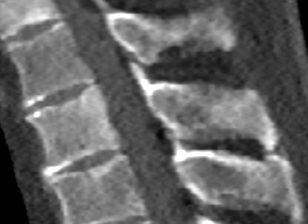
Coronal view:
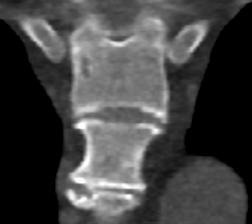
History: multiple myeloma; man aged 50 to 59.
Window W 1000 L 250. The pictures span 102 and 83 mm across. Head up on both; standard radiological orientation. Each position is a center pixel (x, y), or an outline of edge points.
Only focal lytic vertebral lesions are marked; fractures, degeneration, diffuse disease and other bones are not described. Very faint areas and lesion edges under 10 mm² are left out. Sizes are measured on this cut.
Two enlarged CT reformats of a vertebra, sagittal then coronal, conventional image; unenhanced low-dose dual-energy scan.
The pictures show the thoracic spine.
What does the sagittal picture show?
| Label | Size on this cut | Position |
|---|---|---|
| focal osteolytic lesion | 6 x 4 mm | center (60, 147) |
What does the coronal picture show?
| Label | Size on this cut | Position |
|---|---|---|
| focal osteolytic lesion | 7 x 2 mm | center (84, 66) |
| focal osteolytic lesion | 7 x 5 mm | center (108, 163) |
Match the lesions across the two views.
The lesion at center (60, 147) (sagittal) is the one at center (108, 163) (coronal): 4 mm front to back, 6 mm side to side, 6 mm tall.